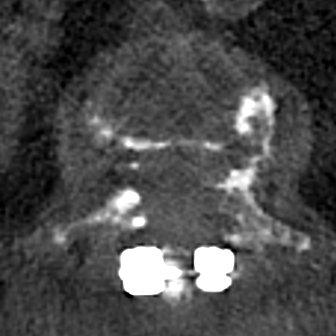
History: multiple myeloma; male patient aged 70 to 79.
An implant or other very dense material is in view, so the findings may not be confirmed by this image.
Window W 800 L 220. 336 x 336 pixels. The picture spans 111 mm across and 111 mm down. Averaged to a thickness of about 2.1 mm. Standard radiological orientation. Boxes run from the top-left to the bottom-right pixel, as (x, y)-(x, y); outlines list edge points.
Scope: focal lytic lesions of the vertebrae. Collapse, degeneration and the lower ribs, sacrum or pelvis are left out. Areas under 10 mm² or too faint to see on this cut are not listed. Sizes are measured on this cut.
Axial CT slice, enlarged on the vertebra, conventional reconstruction; low-dose, no contrast.
The slice lies in the lumbar spine.
The vertebra's cross-section is at (56, 90)-(309, 292).
Lesions:
No focal lytic lesion is marked on this image.